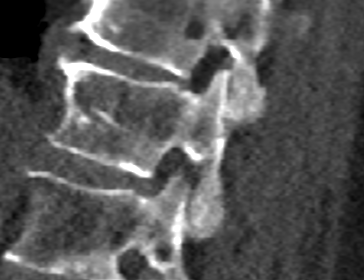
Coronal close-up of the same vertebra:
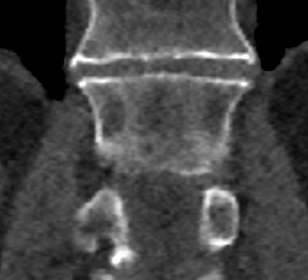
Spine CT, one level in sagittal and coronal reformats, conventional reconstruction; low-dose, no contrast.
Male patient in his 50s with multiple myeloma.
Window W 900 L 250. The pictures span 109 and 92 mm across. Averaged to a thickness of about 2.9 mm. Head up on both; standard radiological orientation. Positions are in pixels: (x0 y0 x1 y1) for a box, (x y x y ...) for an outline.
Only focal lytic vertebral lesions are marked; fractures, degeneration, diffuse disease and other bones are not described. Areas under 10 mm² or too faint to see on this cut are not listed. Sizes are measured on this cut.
Thoracic and lumbar spine.
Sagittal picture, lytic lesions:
Focal lytic lesion, 0.7 x 0.6 cm, at (185 16 203 38).
Focal lytic lesion, 0.9 x 0.7 cm, at (75 86 102 111).
Focal lytic lesion, 1.4 x 0.9 cm, at (146 100 178 140).
Focal lytic lesion, 0.6 x 0.4 cm, at (110 229 122 248).
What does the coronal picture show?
- Focal lytic lesion, partly visible, at (151 0 182 7).
- Focal lytic lesion, 1.2 x 0.7 cm, at (102 97 124 135).
- Focal lytic lesion, 0.6 x 0.4 cm, at (207 101 221 122).
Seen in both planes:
Sagittal (146 100 178 140) matches coronal (102 97 124 135); AP 10 mm, transverse 7 mm, craniocaudal 12 mm.